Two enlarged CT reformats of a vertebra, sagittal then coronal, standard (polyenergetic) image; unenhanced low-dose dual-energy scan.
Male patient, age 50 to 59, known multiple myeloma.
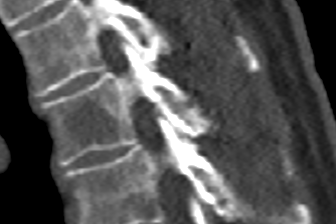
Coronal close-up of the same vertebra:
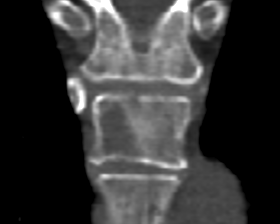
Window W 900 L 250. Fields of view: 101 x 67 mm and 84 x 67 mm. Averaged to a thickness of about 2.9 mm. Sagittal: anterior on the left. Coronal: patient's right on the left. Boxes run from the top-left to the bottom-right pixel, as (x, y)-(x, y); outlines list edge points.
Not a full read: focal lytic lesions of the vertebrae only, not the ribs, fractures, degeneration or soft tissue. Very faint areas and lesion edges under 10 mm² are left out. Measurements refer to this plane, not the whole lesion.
The pictures show the thoracic spine.
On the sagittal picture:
| Label | Size on this cut | Position |
|---|---|---|
| osteolytic lesion | 7 by 5 mm | (44, 61)-(67, 81) |
| osteolytic lesion | 18 by 14 mm, about 70 HU inside | (64, 99)-(118, 148) |
| osteolytic lesion | 10 by 5 mm | in 2 parts (size of the first), outline (139, 193) (155, 209) (153, 217) (145, 217) (136, 207) (126, 202) (130, 195) and (103, 173)-(119, 187) |
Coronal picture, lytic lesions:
| Finding | Size | Location |
|---|---|---|
| osteolytic lesion | 5 by 4 mm | (181, 62)-(195, 77) |
| osteolytic lesion | 16 by 10 mm, about 60 HU inside | (99, 106)-(137, 155) |
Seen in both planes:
Sagittal (64, 99)-(118, 148) matches coronal (99, 106)-(137, 155); AP 16 mm, transverse 12 mm, craniocaudal 15 mm.